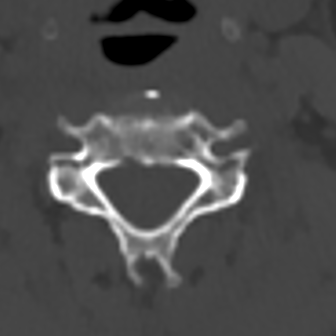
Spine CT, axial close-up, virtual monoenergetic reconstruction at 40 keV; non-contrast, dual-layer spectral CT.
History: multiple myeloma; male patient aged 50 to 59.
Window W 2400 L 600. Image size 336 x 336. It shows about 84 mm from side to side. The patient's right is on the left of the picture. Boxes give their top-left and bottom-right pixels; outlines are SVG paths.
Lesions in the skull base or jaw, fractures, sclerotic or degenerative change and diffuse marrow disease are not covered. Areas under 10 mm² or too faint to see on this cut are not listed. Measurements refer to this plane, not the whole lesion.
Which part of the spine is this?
Cervical spine.
The vertebra's cross-section is at x1=47 y1=112 x2=246 y2=286.
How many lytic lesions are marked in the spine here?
No lytic lesion was outlined on this cut.